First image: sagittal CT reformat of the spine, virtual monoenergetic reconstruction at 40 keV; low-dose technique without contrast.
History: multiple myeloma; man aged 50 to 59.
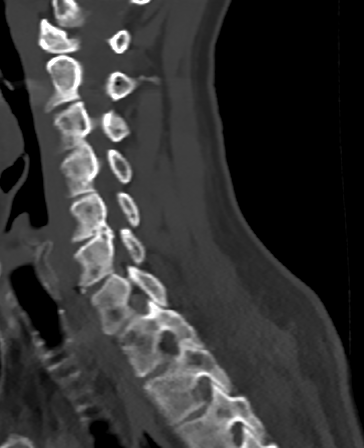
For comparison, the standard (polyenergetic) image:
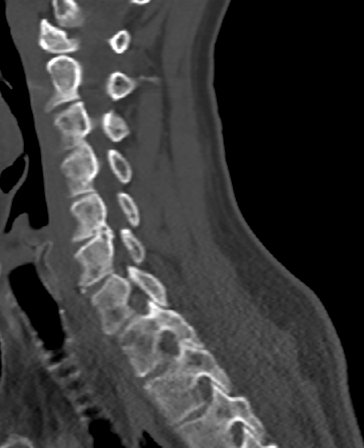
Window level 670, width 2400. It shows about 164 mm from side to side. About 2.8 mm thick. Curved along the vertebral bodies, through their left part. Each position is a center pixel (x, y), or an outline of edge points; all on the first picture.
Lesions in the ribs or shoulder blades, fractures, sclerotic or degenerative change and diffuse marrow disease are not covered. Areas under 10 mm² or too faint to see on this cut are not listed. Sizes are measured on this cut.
Levels shown: C1 to T4.
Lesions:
| Finding | Size | Location |
|---|---|---|
| focal lytic lesion | 0.6 x 0.3 cm | center (120, 167) |
| focal lytic lesion | 0.6 x 0.3 cm | center (196, 394) |